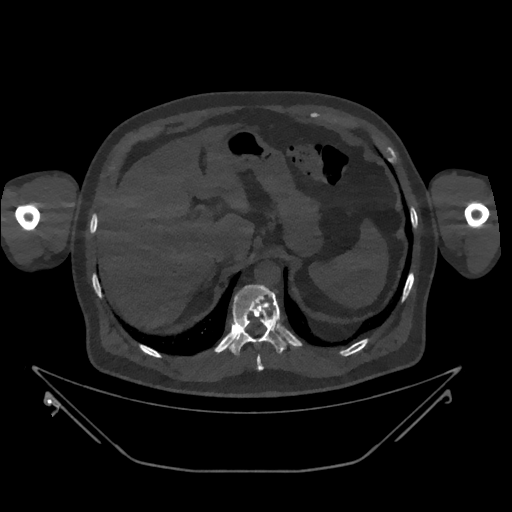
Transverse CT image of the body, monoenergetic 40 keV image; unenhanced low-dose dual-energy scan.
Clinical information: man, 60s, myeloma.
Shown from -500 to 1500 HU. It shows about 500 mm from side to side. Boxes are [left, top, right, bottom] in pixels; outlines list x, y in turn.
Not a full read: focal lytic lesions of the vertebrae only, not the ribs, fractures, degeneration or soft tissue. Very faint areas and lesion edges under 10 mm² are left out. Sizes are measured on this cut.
Thoracic spine.
Levels in the slice: T10 and T11.
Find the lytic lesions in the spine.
| Finding | Size | Location |
|---|---|---|
| focal lytic lesion | 22 x 12 mm | in 3 parts (size of the first), [260, 295, 275, 316], [248, 311, 259, 320] and [260, 314, 263, 317] |
| focal lytic lesion | 9 x 5 mm | [269, 331, 275, 338] |